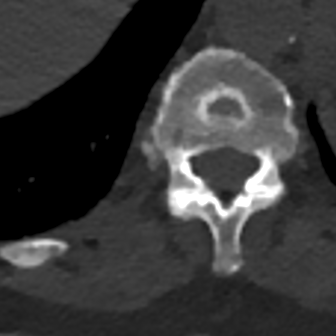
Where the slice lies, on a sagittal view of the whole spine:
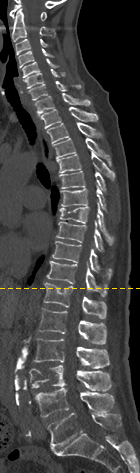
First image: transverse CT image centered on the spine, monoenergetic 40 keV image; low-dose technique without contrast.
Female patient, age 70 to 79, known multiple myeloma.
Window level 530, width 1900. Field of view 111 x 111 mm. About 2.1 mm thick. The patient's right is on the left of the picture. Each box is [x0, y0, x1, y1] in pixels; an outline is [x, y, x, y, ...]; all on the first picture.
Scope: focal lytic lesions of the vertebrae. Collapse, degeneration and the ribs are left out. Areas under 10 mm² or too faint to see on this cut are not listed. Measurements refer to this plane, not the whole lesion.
The slice cuts parts of T11 and T12.
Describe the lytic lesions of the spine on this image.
- Focal lytic lesion, 9 by 7 mm, at [260, 94, 286, 116].